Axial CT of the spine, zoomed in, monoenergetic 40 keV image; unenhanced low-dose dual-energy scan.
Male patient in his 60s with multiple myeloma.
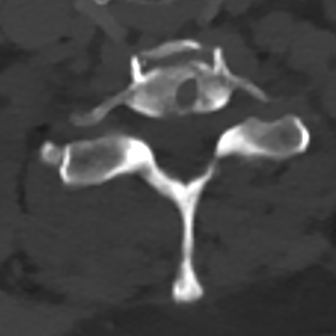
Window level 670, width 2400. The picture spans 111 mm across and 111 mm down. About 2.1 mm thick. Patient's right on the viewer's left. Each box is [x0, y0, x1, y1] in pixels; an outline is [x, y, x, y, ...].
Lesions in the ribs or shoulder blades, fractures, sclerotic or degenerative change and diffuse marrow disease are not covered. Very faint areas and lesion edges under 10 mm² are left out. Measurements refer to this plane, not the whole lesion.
Region: cervical and thoracic spine.
The slice cuts parts of C7 and T1.
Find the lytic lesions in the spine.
[{"label": "focal lytic lesion", "size": "10 mm", "location": "[176, 78, 198, 107]"}]